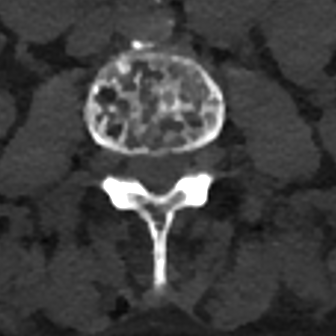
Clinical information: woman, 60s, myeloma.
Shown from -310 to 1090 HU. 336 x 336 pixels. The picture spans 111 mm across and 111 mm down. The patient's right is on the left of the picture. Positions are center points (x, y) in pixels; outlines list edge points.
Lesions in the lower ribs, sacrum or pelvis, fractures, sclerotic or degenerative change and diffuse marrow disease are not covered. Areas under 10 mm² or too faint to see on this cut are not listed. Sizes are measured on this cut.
Spine CT, axial close-up, virtual monoenergetic reconstruction at 40 keV; low-dose technique without contrast.
Region: lumbar spine.
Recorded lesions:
Focal lytic lesion, 21 by 14 mm, seen as 5 separate areas, of which the first was measured, outline (137, 60) (146, 62) (153, 71) (158, 71) (162, 75) (159, 79) (151, 77) (146, 80) (150, 84) (148, 90) (151, 96) (156, 99) (156, 110) (146, 123) (142, 120) (145, 104) (139, 99) (139, 82) (142, 72) (138, 70) (133, 77) (135, 90) (125, 90) (120, 82), outline (170, 65) (179, 65) (190, 79) (203, 83) (206, 89) (206, 96) (201, 101) (198, 110) (201, 121) (199, 126) (191, 126) (184, 119) (184, 113) (193, 112) (196, 109) (191, 101) (185, 102) (179, 96) (184, 79) (182, 76) (173, 78) (169, 71), outline (102, 89) (114, 89) (116, 97) (126, 101) (125, 114) (114, 103) (102, 105) (95, 98), center (171, 125) and center (114, 126).
Summary: one focal lytic lesion.